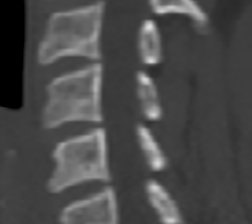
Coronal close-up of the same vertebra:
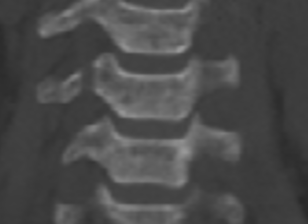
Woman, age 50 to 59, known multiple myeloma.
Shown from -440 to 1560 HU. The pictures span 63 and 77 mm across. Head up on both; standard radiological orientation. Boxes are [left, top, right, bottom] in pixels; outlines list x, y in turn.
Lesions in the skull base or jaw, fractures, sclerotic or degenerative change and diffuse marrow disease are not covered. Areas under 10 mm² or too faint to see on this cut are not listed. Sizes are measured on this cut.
Two enlarged CT reformats of a vertebra, sagittal then coronal, conventional image; non-contrast, dual-layer spectral CT.
Region: cervical spine.
Centered on C4. Also in view: C2, C3, C5 and C6.
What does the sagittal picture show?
No lytic lesion is recorded on this cut.
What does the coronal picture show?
No focal lytic lesion is marked on this image.